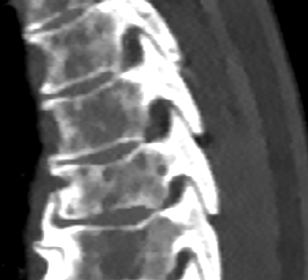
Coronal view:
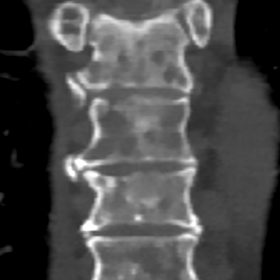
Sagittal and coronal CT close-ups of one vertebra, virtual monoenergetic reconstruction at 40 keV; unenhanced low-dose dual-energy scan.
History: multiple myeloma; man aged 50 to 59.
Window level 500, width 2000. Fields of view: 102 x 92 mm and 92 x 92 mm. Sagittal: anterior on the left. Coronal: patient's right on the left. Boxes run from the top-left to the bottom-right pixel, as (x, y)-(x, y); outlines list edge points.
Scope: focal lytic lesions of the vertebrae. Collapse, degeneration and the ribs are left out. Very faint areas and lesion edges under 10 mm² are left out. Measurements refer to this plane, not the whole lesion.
The pictures show the thoracic spine.
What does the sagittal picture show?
Partly shown focal lytic lesion, at (48, 0)-(67, 11).
9 x 7 mm focal lytic lesion, in 2 parts (size of the first), (65, 55)-(92, 76) and (53, 30)-(89, 43).
21 x 16 mm focal lytic lesion, at (65, 92)-(127, 144).
7 x 4 mm focal lytic lesion, at (102, 192)-(119, 208).
6 x 4 mm focal lytic lesion, at (103, 165)-(117, 180).
4 x 3 mm focal lytic lesion, at (135, 156)-(145, 167).
Partly shown focal lytic lesion, outline (105, 230) (142, 230) (147, 233) (144, 240) (139, 242) (139, 250) (133, 261) (141, 267) (135, 279) (103, 279) (98, 261) (86, 266) (85, 259) (97, 260) (99, 253) (93, 249) (83, 251) (82, 234) (88, 232) (95, 240).
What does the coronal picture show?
- 8 x 4 mm focal lytic lesion, in 3 parts (size of the first), (132, 60)-(145, 84), (164, 65)-(184, 80) and (150, 51)-(163, 62).
- 18 x 15 mm focal lytic lesion, at (89, 108)-(137, 159).
- 16 x 12 mm focal lytic lesion, outline (174, 105) (183, 106) (183, 114) (175, 127) (180, 135) (180, 145) (174, 148) (163, 142) (150, 142) (144, 135) (150, 132) (162, 132) (164, 130) (162, 123) (168, 114) (166, 108).
- 6 x 4 mm focal lytic lesion, at (159, 193)-(171, 209).
- Partly shown focal lytic lesion, outline (151, 245) (165, 253) (164, 256) (156, 258) (163, 269) (167, 269) (172, 264) (170, 250) (175, 251) (183, 265) (177, 274) (178, 279) (154, 277) (144, 271) (139, 264) (121, 255) (127, 251) (135, 251).
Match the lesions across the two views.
Sagittal (65, 92)-(127, 144) matches coronal (89, 108)-(137, 159); AP 21 mm, transverse 16 mm, craniocaudal 17 mm.